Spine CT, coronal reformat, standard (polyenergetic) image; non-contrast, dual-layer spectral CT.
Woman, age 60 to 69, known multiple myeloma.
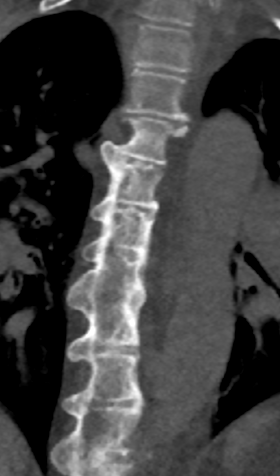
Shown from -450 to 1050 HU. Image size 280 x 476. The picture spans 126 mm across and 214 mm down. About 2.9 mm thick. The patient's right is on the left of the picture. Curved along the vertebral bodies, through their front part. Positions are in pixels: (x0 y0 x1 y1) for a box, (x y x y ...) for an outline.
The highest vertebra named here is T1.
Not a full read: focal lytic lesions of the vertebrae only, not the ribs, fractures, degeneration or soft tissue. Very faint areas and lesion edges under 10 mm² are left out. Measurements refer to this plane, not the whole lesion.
Vertebrae in view: T1 to T11.
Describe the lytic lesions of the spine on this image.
Focal osteolytic lesion, 1.7 x 0.9 cm, at (99 270 121 304). Focal osteolytic lesion, 1.4 x 1.1 cm, at (83 409 108 440).
Summary: two focal osteolytic lesions. Largest: 1.7 x 0.9 cm.